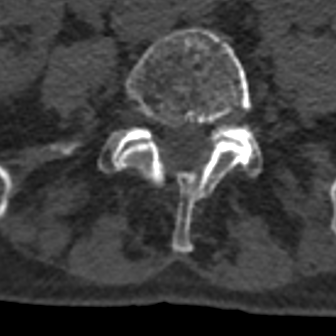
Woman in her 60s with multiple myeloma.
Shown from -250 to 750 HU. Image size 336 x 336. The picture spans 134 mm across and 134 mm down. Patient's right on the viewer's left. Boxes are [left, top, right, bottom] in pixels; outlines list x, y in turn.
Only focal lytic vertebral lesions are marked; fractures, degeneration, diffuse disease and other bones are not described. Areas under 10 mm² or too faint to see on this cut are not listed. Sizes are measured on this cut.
Axial CT slice, enlarged on the vertebra, conventional reconstruction; unenhanced low-dose dual-energy scan.
Region: lumbar spine.
The slice cuts parts of L4 and L5.
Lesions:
[{"label": "osteolytic lesion", "size": "8 x 5 mm", "location": "seen as 4 separate areas, of which the first was measured, [156, 78, 172, 92], [143, 94, 159, 107], [175, 92, 189, 114] and [190, 91, 198, 101]"}]